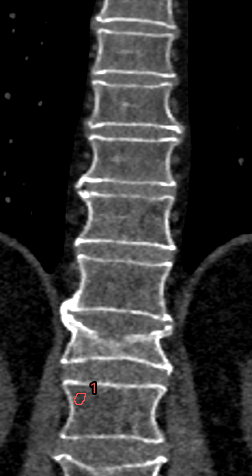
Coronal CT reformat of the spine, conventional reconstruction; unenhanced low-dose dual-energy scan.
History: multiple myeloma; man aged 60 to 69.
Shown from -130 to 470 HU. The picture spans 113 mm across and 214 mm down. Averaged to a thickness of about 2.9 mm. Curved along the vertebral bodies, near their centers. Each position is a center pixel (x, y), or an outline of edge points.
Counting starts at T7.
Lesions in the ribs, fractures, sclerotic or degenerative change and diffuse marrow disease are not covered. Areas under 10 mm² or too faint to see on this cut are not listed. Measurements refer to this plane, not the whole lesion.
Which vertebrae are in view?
The image shows T7 to L3.
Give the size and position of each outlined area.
1. Lytic lesion, 5 mm, at center (79, 398).